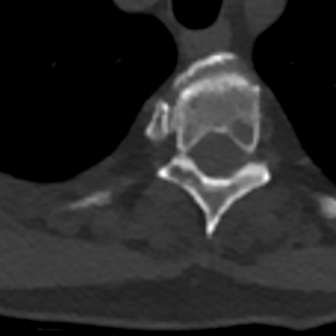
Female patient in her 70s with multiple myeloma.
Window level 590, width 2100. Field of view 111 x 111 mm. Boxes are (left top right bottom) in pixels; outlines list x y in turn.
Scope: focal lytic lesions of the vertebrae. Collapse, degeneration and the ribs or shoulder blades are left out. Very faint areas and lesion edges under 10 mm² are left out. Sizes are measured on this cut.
Axial CT slice, enlarged on the vertebra, 40 keV virtual monoenergetic image; unenhanced low-dose dual-energy scan.
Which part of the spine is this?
The slice lies in the thoracic spine.
The vertebra's cross-section is at (157 73 270 232).
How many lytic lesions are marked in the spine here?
Two focal osteolytic lesions.
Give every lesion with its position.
- 7 mm focal osteolytic lesion, at (174 165 193 176).
- 8 mm focal osteolytic lesion, at (233 121 252 142).